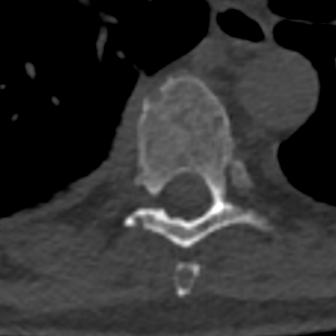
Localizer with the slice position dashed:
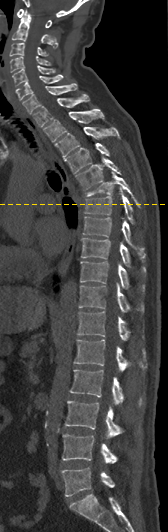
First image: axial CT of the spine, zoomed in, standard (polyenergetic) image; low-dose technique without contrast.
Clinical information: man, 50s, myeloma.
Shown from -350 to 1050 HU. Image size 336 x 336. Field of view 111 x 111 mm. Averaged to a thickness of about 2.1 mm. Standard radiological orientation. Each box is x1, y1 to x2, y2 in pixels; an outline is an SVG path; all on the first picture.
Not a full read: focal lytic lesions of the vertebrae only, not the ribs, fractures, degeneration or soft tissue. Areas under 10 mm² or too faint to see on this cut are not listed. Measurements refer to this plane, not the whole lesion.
Levels in the slice: T6 and T7.
T7 lies at x1=126 y1=75 x2=269 y2=246.
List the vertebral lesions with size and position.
4 mm focal lytic lesion, at x1=149 y1=93 x2=160 y2=101. 8 mm focal lytic lesion, at x1=173 y1=108 x2=190 y2=130.
Summary: two focal lytic lesions. The largest measures 8 mm.